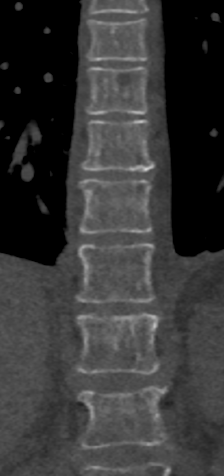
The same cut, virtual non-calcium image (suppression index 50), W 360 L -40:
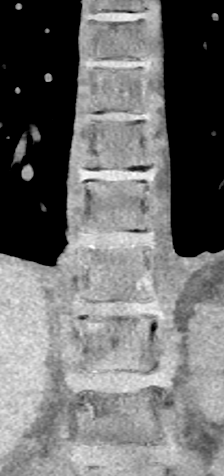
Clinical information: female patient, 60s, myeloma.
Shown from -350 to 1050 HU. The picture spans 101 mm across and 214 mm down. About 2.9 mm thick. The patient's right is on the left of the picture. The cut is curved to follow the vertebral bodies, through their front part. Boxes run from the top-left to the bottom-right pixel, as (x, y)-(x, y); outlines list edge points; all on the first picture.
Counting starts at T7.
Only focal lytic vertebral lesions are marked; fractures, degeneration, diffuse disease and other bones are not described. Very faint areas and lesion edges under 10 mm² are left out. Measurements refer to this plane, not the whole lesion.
First image: spine CT, coronal reformat, conventional image; non-contrast, dual-layer spectral CT.
Vertebrae in view: T7 to L3.
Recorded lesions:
[{"label": "osteolytic lesion", "size": "0.8 x 0.6 cm", "location": "(117, 73)-(133, 86)"},
{"label": "osteolytic lesion", "size": "0.4 x 0.3 cm", "location": "(136, 185)-(144, 191)"},
{"label": "osteolytic lesion", "size": "0.5 x 0.3 cm", "location": "(132, 256)-(142, 263)"},
{"label": "osteolytic lesion", "size": "0.8 x 0.2 cm", "location": "(86, 324)-(103, 329)"},
{"label": "osteolytic lesion", "size": "1.3 x 0.8 cm", "location": "(118, 341)-(135, 367)"},
{"label": "osteolytic lesion", "size": "partly visible", "location": "seen as 2 separate areas, (145, 466)-(163, 475) and (116, 472)-(136, 475)"}]